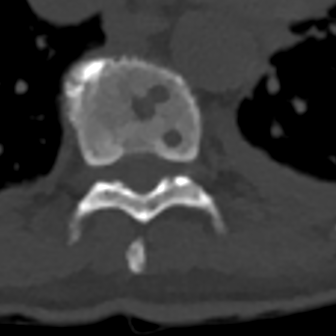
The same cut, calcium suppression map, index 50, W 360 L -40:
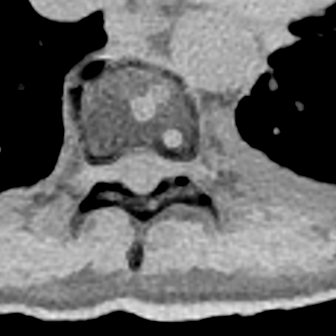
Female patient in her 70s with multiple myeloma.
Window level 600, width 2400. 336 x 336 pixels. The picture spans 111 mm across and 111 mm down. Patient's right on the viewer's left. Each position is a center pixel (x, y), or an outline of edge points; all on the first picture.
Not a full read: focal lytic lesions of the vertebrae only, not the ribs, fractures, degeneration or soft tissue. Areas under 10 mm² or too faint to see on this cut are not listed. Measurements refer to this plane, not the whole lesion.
First image: spine CT, axial close-up, 40 keV virtual monoenergetic image; non-contrast, dual-layer spectral CT.
Thoracic spine.
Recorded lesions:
14 by 9 mm focal lytic lesion, outline (154, 85) (164, 85) (169, 92) (169, 98) (165, 102) (157, 102) (154, 105) (154, 113) (148, 119) (140, 120) (132, 110) (132, 98) (144, 97). Focal lytic lesion, 7 by 5 mm, at center (171, 138).
In all, two focal lytic lesions on this image. Largest: 14 by 9 mm.